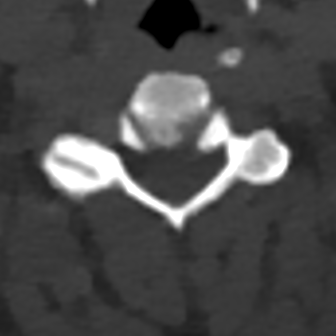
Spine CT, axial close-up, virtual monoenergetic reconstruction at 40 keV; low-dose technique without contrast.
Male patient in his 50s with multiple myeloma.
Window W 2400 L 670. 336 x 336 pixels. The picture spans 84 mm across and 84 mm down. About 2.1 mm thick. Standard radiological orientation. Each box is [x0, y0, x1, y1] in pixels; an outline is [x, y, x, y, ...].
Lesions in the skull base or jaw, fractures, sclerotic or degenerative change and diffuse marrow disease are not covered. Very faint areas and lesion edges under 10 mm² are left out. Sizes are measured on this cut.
The slice lies in the cervical spine.
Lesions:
No lytic lesion is recorded on this cut.